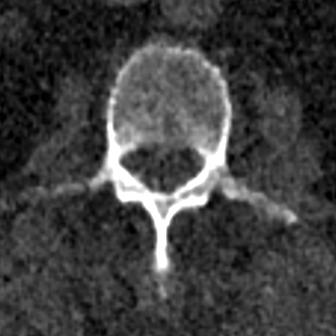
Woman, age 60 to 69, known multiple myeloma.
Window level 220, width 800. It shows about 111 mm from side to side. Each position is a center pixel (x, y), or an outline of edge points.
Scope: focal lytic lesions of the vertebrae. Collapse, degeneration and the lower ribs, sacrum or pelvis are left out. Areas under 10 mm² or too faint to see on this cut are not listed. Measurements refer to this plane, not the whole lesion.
Spine CT, axial close-up, standard (polyenergetic) image; non-contrast, dual-layer spectral CT.
Region: lumbar spine.
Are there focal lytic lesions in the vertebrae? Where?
No lytic lesion is recorded on this cut.